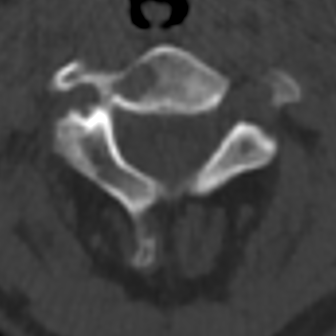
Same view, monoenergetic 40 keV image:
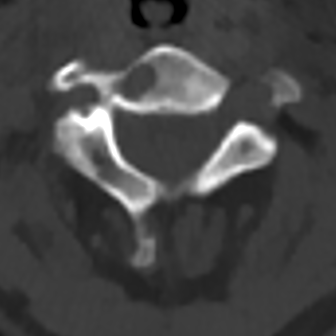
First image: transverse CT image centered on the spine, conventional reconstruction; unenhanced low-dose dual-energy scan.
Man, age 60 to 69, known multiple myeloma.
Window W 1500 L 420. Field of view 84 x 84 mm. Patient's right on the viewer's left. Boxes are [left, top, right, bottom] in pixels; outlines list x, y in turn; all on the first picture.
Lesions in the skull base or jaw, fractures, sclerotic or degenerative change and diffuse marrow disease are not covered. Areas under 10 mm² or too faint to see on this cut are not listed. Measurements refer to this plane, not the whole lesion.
This is C2.
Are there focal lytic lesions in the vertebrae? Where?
10 x 7 mm focal lytic lesion, at [120, 63, 154, 97]; mean about 70 HU.
Total: one focal lytic lesion.